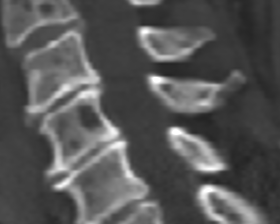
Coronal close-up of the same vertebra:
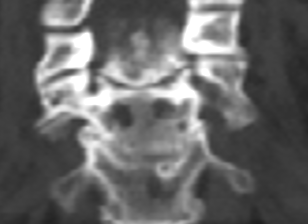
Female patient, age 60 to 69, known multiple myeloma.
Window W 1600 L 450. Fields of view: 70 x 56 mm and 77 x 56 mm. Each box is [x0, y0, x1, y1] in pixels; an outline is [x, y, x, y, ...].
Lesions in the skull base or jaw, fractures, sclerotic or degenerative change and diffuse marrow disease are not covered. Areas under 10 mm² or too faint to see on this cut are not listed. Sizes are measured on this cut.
Two enlarged CT reformats of a vertebra, sagittal then coronal, conventional image; unenhanced low-dose dual-energy scan.
Cervical spine.
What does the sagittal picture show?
- 7 x 4 mm focal lytic lesion, at [77, 106, 98, 128].
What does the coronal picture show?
- 6 x 5 mm focal lytic lesion, at [109, 105, 133, 127].
- 4 x 3 mm focal lytic lesion, at [153, 102, 167, 116].
- 8 x 5 mm focal lytic lesion, at [146, 178, 174, 200].
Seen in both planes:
The lesion at [77, 106, 98, 128] (sagittal) is the one at [109, 105, 133, 127] (coronal): 5 mm front to back, 6 mm side to side, 6 mm tall.